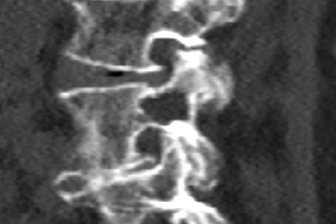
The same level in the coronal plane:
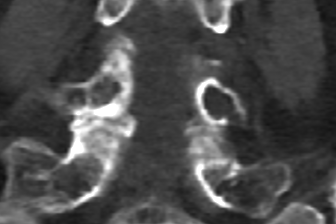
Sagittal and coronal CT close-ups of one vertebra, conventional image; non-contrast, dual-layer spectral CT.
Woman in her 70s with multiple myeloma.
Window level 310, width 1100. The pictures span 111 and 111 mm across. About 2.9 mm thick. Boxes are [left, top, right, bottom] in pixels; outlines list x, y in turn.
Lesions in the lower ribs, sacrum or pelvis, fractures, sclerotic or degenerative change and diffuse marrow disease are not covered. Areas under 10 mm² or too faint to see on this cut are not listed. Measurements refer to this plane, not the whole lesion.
The pictures show the lumbar spine.
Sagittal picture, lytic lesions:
Partly visible focal lytic lesion, at [102, 0, 154, 35]. Focal lytic lesion, 13 by 7 mm, at [99, 121, 125, 157]. Focal lytic lesion, 15 by 9 mm, at [142, 91, 187, 121].
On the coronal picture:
13 by 8 mm focal lytic lesion, at [204, 88, 233, 117]. 9 by 7 mm focal lytic lesion, at [234, 182, 258, 208].
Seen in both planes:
Sagittal [142, 91, 187, 121] matches coronal [204, 88, 233, 117]; AP 15 mm, transverse 10 mm, craniocaudal 10 mm.